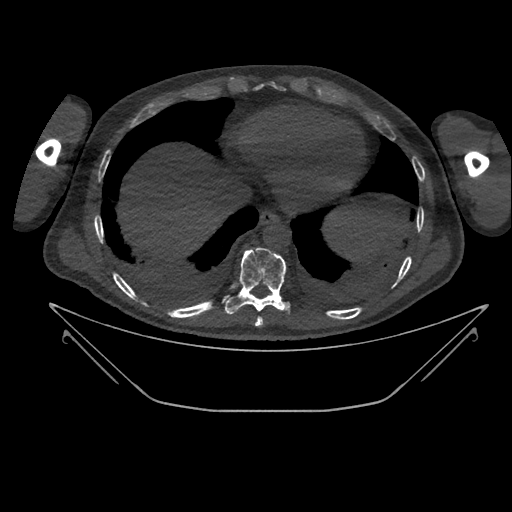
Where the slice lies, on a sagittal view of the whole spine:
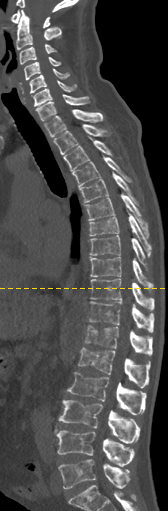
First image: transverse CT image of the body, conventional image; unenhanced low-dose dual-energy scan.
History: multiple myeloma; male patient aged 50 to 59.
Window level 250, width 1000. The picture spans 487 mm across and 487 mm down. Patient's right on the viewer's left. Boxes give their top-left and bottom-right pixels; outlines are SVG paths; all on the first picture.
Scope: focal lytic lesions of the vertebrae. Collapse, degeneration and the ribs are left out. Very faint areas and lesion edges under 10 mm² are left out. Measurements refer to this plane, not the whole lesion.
Levels in the slice: T9 and T10.
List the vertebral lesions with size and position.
Focal osteolytic lesion, 31 by 16 mm, in 3 parts (size of the first), x1=243 y1=254 x2=259 y2=285, x1=265 y1=259 x2=280 y2=287 and x1=257 y1=251 x2=268 y2=264.
In all, one focal osteolytic lesion on this image.